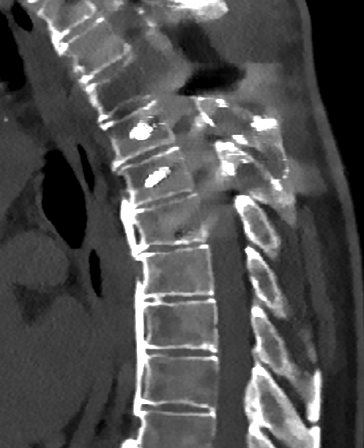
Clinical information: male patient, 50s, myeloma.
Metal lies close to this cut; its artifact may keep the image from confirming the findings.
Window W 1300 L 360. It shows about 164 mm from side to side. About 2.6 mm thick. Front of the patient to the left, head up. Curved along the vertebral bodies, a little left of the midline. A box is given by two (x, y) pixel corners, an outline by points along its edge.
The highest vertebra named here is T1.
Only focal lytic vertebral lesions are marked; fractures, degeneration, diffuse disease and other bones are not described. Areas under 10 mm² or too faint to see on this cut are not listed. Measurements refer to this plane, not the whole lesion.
Sagittal CT reformat of the spine, monoenergetic 40 keV image; non-contrast, dual-layer spectral CT.
Vertebrae in view: T1 to T10.
Levels:
T1: (38, 0)-(95, 46)
T2: (57, 0)-(226, 82)
T3: (85, 59)-(154, 120)
T4: (102, 99)-(284, 168)
T5: (118, 143)-(293, 222)
T6: (122, 195)-(278, 254)
T7: (136, 245)-(313, 353)
T8: (136, 300)-(321, 420)
T9: (134, 352)-(319, 447)
T10: (124, 403)-(274, 447)
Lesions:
| Label | Size on this cut | Position |
|---|---|---|
| focal osteolytic lesion | 8 mm | (79, 59)-(91, 70) |
| focal osteolytic lesion | 17 mm | outline (161, 306) (169, 307) (179, 320) (172, 322) (169, 337) (159, 336) (155, 340) (152, 340) (153, 331) (157, 330) (161, 323) (159, 318) (153, 314) |
| focal osteolytic lesion | 6 mm | (151, 385)-(162, 398) |